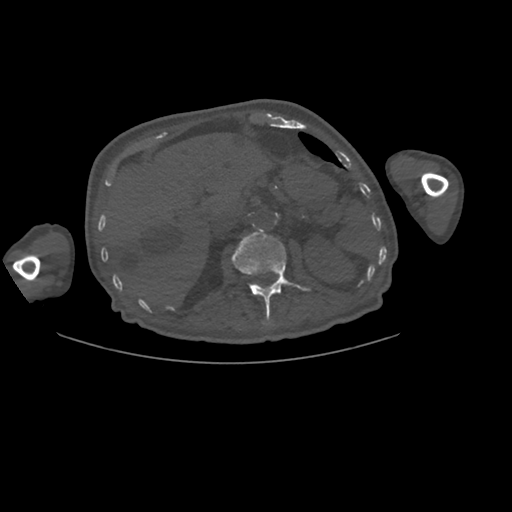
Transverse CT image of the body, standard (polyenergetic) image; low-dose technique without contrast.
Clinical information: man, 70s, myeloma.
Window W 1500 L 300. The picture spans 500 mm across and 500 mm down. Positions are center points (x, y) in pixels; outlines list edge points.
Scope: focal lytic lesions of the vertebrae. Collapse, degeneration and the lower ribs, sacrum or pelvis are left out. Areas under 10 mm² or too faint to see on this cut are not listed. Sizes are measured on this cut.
Region: lumbar spine.
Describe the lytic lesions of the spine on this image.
No focal lytic lesion is marked on this image.